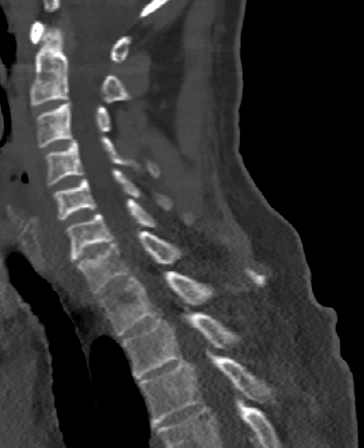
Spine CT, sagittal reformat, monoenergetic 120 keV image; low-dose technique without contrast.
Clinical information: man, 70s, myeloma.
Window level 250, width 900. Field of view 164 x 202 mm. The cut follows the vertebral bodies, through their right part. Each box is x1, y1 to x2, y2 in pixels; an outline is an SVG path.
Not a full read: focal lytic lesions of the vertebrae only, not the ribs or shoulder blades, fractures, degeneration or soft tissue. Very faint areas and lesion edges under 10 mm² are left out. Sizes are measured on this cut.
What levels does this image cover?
Vertebrae in view: C1 to T4.
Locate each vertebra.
C1: x1=30 y1=22 x2=129 y2=60
C2: x1=30 y1=31 x2=127 y2=104
C3: x1=37 y1=102 x2=109 y2=147
C4: x1=45 y1=138 x2=159 y2=184
C5: x1=54 y1=170 x2=170 y2=219
C6: x1=65 y1=200 x2=192 y2=260
C7: x1=78 y1=232 x2=181 y2=292
T1: x1=100 y1=270 x2=264 y2=334
T2: x1=123 y1=313 x2=233 y2=378
T3: x1=139 y1=352 x2=276 y2=425
T4: x1=157 y1=402 x2=281 y2=447
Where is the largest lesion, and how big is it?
9 x 5 mm focal lytic lesion, at x1=117 y1=292 x2=135 y2=303.
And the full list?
- 4 x 2 mm focal lytic lesion, at x1=41 y1=74 x2=49 y2=79.
- 9 x 5 mm focal lytic lesion, at x1=117 y1=292 x2=135 y2=303.
- 5 x 3 mm focal lytic lesion, at x1=167 y1=431 x2=177 y2=438.